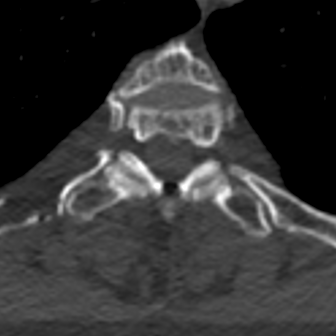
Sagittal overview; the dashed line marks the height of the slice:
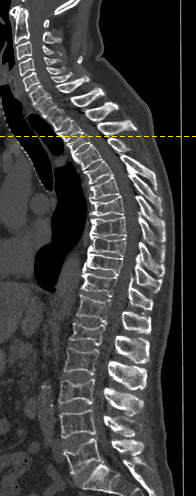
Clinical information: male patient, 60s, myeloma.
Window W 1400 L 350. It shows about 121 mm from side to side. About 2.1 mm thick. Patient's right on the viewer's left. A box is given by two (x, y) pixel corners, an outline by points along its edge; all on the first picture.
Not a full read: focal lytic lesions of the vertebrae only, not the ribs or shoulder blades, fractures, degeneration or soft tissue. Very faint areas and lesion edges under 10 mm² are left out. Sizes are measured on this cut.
First image: spine CT, axial close-up, standard (polyenergetic) image; non-contrast, dual-layer spectral CT.
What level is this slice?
The slice cuts parts of T2, T3 and T4.
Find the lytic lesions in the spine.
- Focal lytic lesion, 6 x 4 mm, at (169, 55)-(184, 70).
- Focal lytic lesion, 7 x 3 mm, at (158, 118)-(176, 128).